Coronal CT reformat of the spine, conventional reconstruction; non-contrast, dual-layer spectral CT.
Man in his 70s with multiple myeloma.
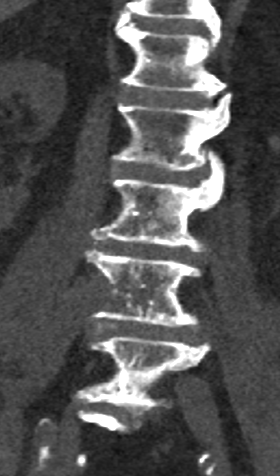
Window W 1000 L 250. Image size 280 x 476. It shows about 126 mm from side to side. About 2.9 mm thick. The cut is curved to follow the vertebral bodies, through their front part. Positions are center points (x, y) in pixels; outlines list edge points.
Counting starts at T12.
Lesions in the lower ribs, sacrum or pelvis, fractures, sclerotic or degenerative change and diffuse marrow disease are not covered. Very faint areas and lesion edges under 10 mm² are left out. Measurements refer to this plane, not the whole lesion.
The image shows T12 to L5.
Lesions:
- Focal osteolytic lesion, 17 x 10 mm, at center (168, 125).
- Focal osteolytic lesion, 8 x 5 mm, at center (145, 200).
- Focal osteolytic lesion, 25 x 19 mm, outline (124, 271) (130, 275) (128, 288) (145, 288) (148, 283) (156, 282) (154, 288) (155, 298) (147, 302) (149, 305) (145, 310) (140, 305) (133, 304) (129, 293) (124, 296) (127, 299) (125, 304) (126, 311) (124, 313) (108, 310) (111, 300) (118, 291) (113, 285) (118, 282) (120, 275).